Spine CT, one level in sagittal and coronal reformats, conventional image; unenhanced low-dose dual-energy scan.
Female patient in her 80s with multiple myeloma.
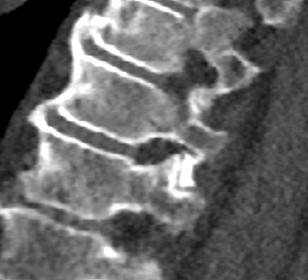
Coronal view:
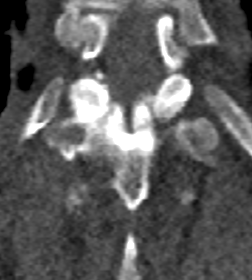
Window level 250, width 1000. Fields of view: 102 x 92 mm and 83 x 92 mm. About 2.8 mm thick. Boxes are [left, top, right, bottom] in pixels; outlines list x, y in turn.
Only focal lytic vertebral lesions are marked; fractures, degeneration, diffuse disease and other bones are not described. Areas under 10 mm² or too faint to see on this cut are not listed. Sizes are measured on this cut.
Thoracic and lumbar spine.
The pictures are centered on T11. Also in view: T9, T10, T12 and L1.
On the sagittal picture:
0.9 x 0.5 cm lytic lesion, at [188, 127, 212, 146].
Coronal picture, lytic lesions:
- 0.8 x 0.6 cm lytic lesion, at [60, 125, 85, 142].
- 0.8 x 0.3 cm lytic lesion, at [156, 116, 178, 127].
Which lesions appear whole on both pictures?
Sagittal [188, 127, 212, 146] matches coronal [60, 125, 85, 142]; AP 8 mm, transverse 8 mm, craniocaudal 6 mm.